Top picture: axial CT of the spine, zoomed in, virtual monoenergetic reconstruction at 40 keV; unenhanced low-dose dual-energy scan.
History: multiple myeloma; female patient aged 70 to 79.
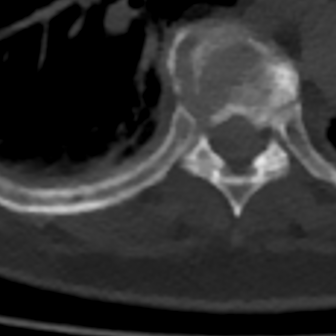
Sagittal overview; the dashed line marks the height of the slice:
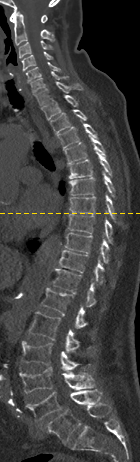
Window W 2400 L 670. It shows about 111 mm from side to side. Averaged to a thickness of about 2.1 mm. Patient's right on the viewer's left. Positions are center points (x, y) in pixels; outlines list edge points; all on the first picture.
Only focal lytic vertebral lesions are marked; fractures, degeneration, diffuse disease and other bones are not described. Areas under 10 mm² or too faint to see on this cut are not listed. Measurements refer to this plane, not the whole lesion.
Levels in the slice: T7 and T8.
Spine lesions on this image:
No focal lytic lesion is marked on this image.